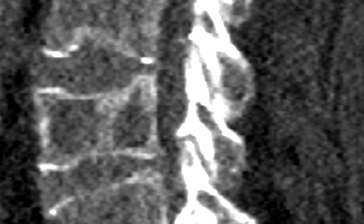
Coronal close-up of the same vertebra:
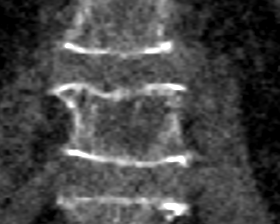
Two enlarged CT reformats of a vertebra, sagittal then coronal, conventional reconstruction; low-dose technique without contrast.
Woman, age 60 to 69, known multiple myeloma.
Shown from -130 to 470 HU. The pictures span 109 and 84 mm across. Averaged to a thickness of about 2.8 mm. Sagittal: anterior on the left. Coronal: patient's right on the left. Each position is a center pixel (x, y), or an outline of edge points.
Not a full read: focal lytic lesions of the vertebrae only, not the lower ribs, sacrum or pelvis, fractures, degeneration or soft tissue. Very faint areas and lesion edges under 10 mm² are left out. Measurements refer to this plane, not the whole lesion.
Region: lumbar spine.
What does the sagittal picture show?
- 17 by 12 mm lytic lesion, outline (55, 99) (87, 99) (93, 103) (92, 112) (81, 110) (77, 113) (77, 125) (67, 151) (57, 146) (50, 138) (50, 122) (53, 118) (50, 114) (50, 104).
- 13 by 9 mm lytic lesion, outline (131, 103) (139, 107) (145, 118) (146, 140) (142, 146) (123, 146) (119, 141) (116, 120) (119, 113).
- Partly shown lytic lesion, outline (128, 188) (134, 190) (125, 206) (131, 214) (131, 223) (121, 223) (120, 209) (112, 216) (111, 223) (75, 223) (79, 202) (87, 202) (95, 209) (105, 211) (109, 208) (110, 196).
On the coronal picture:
24 by 16 mm lytic lesion, outline (136, 96) (163, 96) (172, 112) (167, 114) (166, 124) (153, 142) (144, 149) (129, 150) (99, 135) (98, 122) (104, 108).
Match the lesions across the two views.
The lesion at center (71, 125) (sagittal) is the one at center (135, 123) (coronal): 13 mm front to back, 22 mm side to side, 16 mm tall.